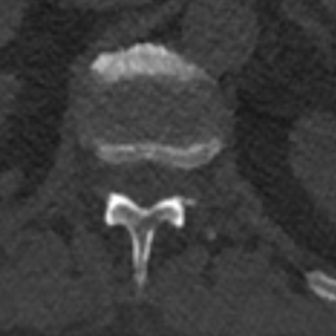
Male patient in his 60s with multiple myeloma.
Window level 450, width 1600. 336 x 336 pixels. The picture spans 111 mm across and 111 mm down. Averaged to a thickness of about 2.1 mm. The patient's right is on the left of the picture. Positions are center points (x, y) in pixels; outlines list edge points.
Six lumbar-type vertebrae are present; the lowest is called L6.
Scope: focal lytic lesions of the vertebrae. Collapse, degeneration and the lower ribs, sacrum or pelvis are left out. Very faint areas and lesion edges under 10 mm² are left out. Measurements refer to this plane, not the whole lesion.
Spine CT, axial close-up, conventional reconstruction; unenhanced low-dose dual-energy scan.
The slice lies in the lumbar spine.
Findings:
No lytic lesion was outlined on this cut.